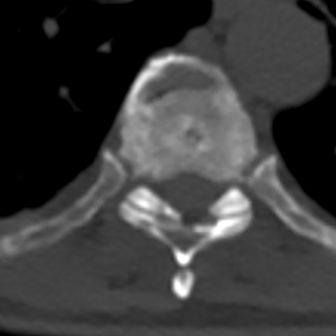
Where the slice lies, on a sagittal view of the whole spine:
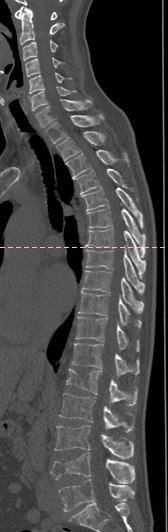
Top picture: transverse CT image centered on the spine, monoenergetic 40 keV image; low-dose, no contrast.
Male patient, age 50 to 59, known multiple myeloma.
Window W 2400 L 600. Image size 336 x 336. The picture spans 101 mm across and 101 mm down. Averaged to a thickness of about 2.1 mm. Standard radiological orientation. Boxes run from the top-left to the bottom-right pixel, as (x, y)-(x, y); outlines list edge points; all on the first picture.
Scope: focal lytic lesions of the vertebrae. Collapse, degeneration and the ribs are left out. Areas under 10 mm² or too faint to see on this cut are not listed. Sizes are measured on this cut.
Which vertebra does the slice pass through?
Levels in the slice: T6, T7 and T8.
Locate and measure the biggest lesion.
- 10 by 5 mm lytic lesion, at (166, 232)-(199, 249).